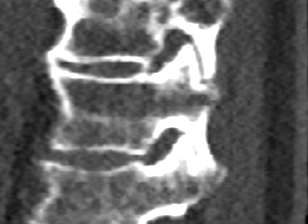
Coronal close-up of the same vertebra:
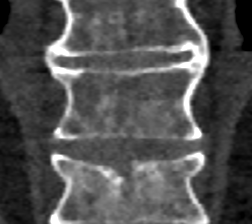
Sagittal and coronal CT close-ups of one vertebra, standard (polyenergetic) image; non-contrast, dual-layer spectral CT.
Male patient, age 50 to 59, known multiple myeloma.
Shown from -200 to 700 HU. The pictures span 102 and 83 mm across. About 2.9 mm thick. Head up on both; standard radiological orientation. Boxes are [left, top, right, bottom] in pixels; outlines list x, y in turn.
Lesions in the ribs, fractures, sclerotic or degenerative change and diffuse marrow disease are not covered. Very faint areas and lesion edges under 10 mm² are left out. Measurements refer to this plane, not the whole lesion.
Thoracic spine.
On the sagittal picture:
Focal osteolytic lesion, 28 mm, in 2 parts (size of the first), outline [139, 6, 149, 6, 148, 18, 140, 27, 151, 37, 151, 47, 145, 52, 110, 52, 97, 56, 84, 52, 75, 44, 75, 24, 83, 21, 90, 27, 99, 22, 106, 24, 104, 28, 107, 31, 115, 29, 123, 34, 126, 28, 118, 18] and outline [94, 0, 120, 0, 120, 2, 116, 12, 99, 12, 94, 10, 91, 4]; about 60 HU inside. 34 mm focal osteolytic lesion, in 2 parts (size of the first), outline [72, 82, 145, 84, 154, 92, 154, 99, 157, 102, 164, 100, 166, 106, 156, 107, 154, 111, 139, 116, 121, 116, 102, 104, 102, 115, 98, 115, 74, 105, 66, 87] and outline [84, 122, 99, 126, 101, 142, 99, 144, 86, 146, 75, 142]; about 50 HU inside. Focal osteolytic lesion, partly shown, outline [125, 171, 132, 173, 129, 179, 125, 179, 119, 186, 122, 190, 122, 197, 118, 203, 112, 202, 112, 192, 107, 183, 91, 191, 99, 199, 98, 203, 92, 202, 93, 199, 89, 197, 84, 201, 65, 205, 65, 212, 60, 217, 63, 219, 62, 223, 49, 223, 49, 217, 57, 215, 56, 198, 61, 194, 61, 182, 72, 180, 88, 183, 87, 177, 104, 177, 103, 180, 107, 182, 107, 177, 117, 176]; about 110 HU inside.
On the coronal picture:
Partly shown focal osteolytic lesion, outline [71, 0, 134, 0, 134, 20, 152, 27, 159, 27, 159, 19, 163, 17, 152, 0, 169, 0, 178, 17, 196, 35, 191, 38, 182, 34, 172, 45, 135, 45, 130, 50, 111, 50, 115, 41, 126, 36, 126, 30, 121, 26, 98, 28, 103, 18, 110, 22, 123, 20, 121, 10, 107, 10, 96, 12, 88, 21, 86, 28, 91, 34, 91, 43, 72, 46, 77, 38, 74, 26, 80, 14, 72, 8]; about 50 HU inside. Focal osteolytic lesion, 28 mm, in 4 parts (size of the first), outline [182, 71, 188, 73, 189, 78, 182, 94, 173, 99, 173, 106, 166, 106, 162, 99, 150, 96, 138, 106, 138, 111, 125, 113, 118, 122, 118, 115, 111, 110, 116, 105, 120, 90, 108, 89, 107, 80, 112, 77, 115, 79, 139, 77, 142, 93, 161, 95, 164, 91, 161, 74], outline [84, 73, 92, 73, 99, 78, 97, 81, 99, 100, 93, 107, 95, 117, 93, 119, 81, 115, 71, 106, 74, 100, 71, 86], outline [173, 112, 179, 112, 189, 123, 183, 135, 172, 132, 172, 124, 175, 120] and [69, 122, 79, 132]; about 60 HU inside. 7 mm focal osteolytic lesion, at [63, 199, 76, 219]. 9 mm focal osteolytic lesion, outline [166, 171, 176, 171, 180, 174, 185, 184, 184, 192, 176, 190, 167, 181, 164, 175].